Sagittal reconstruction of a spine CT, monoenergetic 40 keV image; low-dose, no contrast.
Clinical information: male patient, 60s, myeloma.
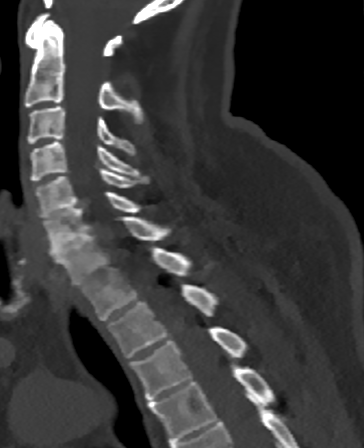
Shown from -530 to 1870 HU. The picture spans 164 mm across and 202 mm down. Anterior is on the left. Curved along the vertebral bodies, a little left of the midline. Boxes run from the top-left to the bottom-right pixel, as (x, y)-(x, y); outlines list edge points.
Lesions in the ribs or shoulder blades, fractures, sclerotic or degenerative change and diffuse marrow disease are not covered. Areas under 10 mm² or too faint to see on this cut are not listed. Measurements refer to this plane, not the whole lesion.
The image shows C1 to T5.
Levels:
C1: (26, 14)-(120, 55)
C2: (24, 20)-(142, 122)
C3: (28, 107)-(133, 152)
C4: (30, 143)-(148, 181)
C5: (37, 170)-(138, 217)
C6: (43, 191)-(139, 255)
C7: (54, 217)-(165, 284)
T1: (82, 247)-(189, 320)
T2: (108, 285)-(215, 357)
T3: (130, 328)-(246, 399)
T4: (149, 366)-(274, 444)
T5: (172, 405)-(298, 447)
Spine lesions on this image:
6 x 3 mm focal lytic lesion, at (50, 84)-(57, 95). Focal lytic lesion, 6 x 5 mm, at (189, 399)-(200, 410).
Summary: two focal lytic lesions.